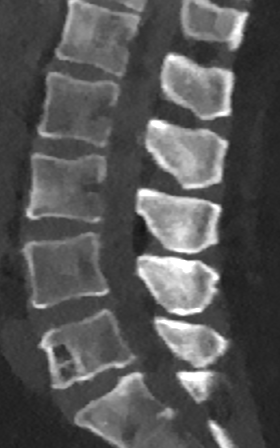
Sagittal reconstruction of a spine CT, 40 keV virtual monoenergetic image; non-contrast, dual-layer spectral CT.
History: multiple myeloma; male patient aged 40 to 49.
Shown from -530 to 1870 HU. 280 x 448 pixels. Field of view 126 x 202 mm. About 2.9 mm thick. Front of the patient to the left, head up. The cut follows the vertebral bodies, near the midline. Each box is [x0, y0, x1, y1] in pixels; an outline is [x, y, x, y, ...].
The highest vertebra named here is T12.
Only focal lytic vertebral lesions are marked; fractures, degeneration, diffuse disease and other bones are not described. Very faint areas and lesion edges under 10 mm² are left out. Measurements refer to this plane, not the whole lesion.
Levels shown: T12 to L5.
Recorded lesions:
- Focal osteolytic lesion, 6 x 3 mm, at [96, 39, 106, 47].
- Focal osteolytic lesion, 6 x 2 mm, at [120, 32, 125, 43].
- Focal osteolytic lesion, 8 x 6 mm, seen as 2 separate areas, of which the first was measured, [55, 345, 71, 359] and [61, 364, 73, 377].